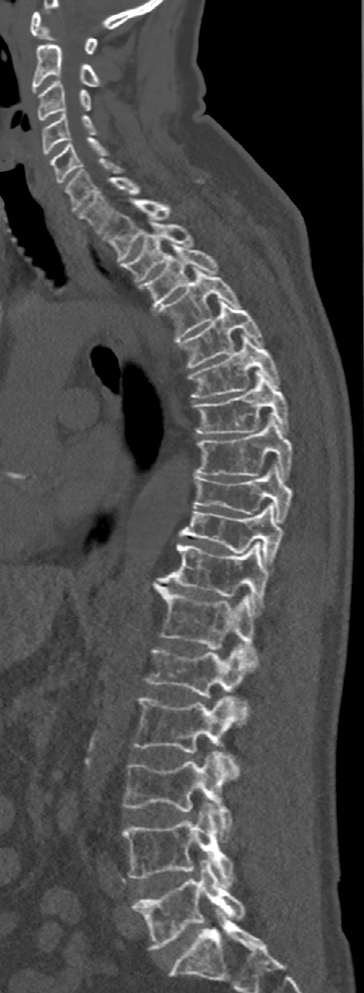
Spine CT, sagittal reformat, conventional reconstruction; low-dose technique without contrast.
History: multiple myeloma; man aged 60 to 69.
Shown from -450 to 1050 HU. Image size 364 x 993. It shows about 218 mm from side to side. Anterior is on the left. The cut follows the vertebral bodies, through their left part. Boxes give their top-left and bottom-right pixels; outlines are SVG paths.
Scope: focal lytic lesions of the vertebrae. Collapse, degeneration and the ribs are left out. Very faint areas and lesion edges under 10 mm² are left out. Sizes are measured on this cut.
Vertebrae in view: C1 to L5.
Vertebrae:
C1: x1=30 y1=11 x2=96 y2=54; C2: x1=32 y1=43 x2=99 y2=90; C3: x1=37 y1=80 x2=91 y2=119; C4: x1=42 y1=114 x2=96 y2=153; C5: x1=50 y1=138 x2=106 y2=182; C6: x1=65 y1=158 x2=122 y2=210; C7: x1=79 y1=178 x2=138 y2=233; T1: x1=102 y1=199 x2=169 y2=261; T2: x1=122 y1=223 x2=192 y2=281; T3: x1=140 y1=244 x2=217 y2=308; T4: x1=159 y1=269 x2=239 y2=341; T5: x1=180 y1=300 x2=264 y2=367; T6: x1=188 y1=335 x2=280 y2=398; T7: x1=195 y1=371 x2=288 y2=433; T8: x1=196 y1=413 x2=291 y2=478; T9: x1=193 y1=463 x2=291 y2=522; T10: x1=180 y1=504 x2=282 y2=563; T11: x1=157 y1=542 x2=269 y2=614; T12: x1=154 y1=583 x2=257 y2=670; L1: x1=146 y1=644 x2=246 y2=720; L2: x1=134 y1=696 x2=246 y2=776; L3: x1=123 y1=751 x2=231 y2=840; L4: x1=122 y1=804 x2=233 y2=887; L5: x1=131 y1=861 x2=244 y2=949
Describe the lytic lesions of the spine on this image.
Lytic lesion, 7 x 4 mm, at x1=52 y1=127 x2=58 y2=137.
Lytic lesion, 11 x 7 mm, at x1=56 y1=154 x2=70 y2=168.
Lytic lesion, 8 x 6 mm, at x1=73 y1=187 x2=83 y2=198.
Lytic lesion, 10 x 8 mm, at x1=113 y1=219 x2=127 y2=234.
Lytic lesion, 5 x 3 mm, at x1=117 y1=241 x2=123 y2=246.
Lytic lesion, 12 x 7 mm, at x1=131 y1=258 x2=149 y2=273.
Lytic lesion, 7 x 5 mm, at x1=174 y1=231 x2=184 y2=239.
Lytic lesion, 9 x 7 mm, seen as 2 separate areas, of which the first was measured, x1=154 y1=282 x2=168 y2=296 and x1=172 y1=263 x2=177 y2=271.
Lytic lesion, 16 x 8 mm, at x1=176 y1=302 x2=194 y2=327.
Lytic lesion, 18 x 12 mm, seen as 2 separate areas, of which the first was measured, outline M211 329L215 330L218 335L223 334L224 338L218 341L220 343V346L217 350H211L210 354L208 356H205L200 349V339H203L207 342L208 345H210L213 341V338L211 336Z and x1=196 y1=354 x2=201 y2=359.
Lytic lesion, 13 x 6 mm, seen as 3 separate areas, of which the first was measured, x1=208 y1=372 x2=221 y2=389, x1=219 y1=368 x2=228 y2=378 and x1=231 y1=365 x2=235 y2=373.
Lytic lesion, 7 x 6 mm, at x1=234 y1=378 x2=243 y2=387.
Lytic lesion, 28 x 16 mm, seen as 2 separate areas, of which the first was measured, outline M235 401H242L249 405L254 411H246V406H244L239 412H237L235 409H232L230 421L225 425L224 429L219 427L222 423L220 415L217 416L218 419L213 423L209 420L208 407L231 405Z and x1=245 y1=415 x2=254 y2=427.
Lytic lesion, 22 x 16 mm, seen as 2 separate areas, of which the first was measured, x1=206 y1=445 x2=236 y2=471 and x1=245 y1=443 x2=259 y2=459.
Lytic lesion, 34 x 14 mm, outline M204 482L221 487L224 490V494L235 487L242 489L243 486H247L249 489V495L257 496L256 502L252 508L245 509L241 502V497L236 501L233 498V502L231 504L218 498H211L216 492L215 488L208 493V497L206 498L203 494Z.
Lytic lesion, 19 x 15 mm, seen as 3 separate areas, of which the first was measured, x1=221 y1=521 x2=252 y2=547, x1=204 y1=517 x2=219 y2=535 and x1=195 y1=524 x2=201 y2=533.
Lytic lesion, 30 x 18 mm, seen as 2 separate areas, of which the first was measured, outline M213 559H216L218 563L224 560L227 566L229 565V561H231V563L239 570L243 569L244 562L247 560L254 561V566L249 574L237 579L233 584H229L223 589L211 583V578L209 576L211 568L204 564H207Z and x1=185 y1=554 x2=197 y2=583.
Lytic lesion, 6 x 3 mm, at x1=170 y1=618 x2=176 y2=627.
Lytic lesion, 12 x 6 mm, seen as 2 separate areas, of which the first was measured, x1=206 y1=607 x2=215 y2=625 and x1=218 y1=623 x2=223 y2=628.
Lytic lesion, 21 x 11 mm, seen as 2 separate areas, of which the first was measured, outline M200 662L202 663L201 676H193L190 682H178L173 680L176 679L179 675L184 674L188 670V668L185 667L186 664L190 663L192 665L197 666Z and x1=172 y1=662 x2=180 y2=670.
Lytic lesion, 28 x 12 mm, seen as 3 separate areas, of which the first was measured, outline M192 709L197 711V718L202 723L198 727H194L192 725L185 726L182 730H178L171 727L169 729L168 739L161 741V737L165 735V732L163 730L166 729L175 718L180 724L183 722L184 717L187 722Z, outline M152 708H160V716L156 724L155 730L151 734L153 737L151 740L149 742H141V737L148 733L149 725L146 717Z and x1=182 y1=741 x2=190 y2=746.
Lytic lesion, 33 x 17 mm, outline M182 770H190V776L187 783L182 787L181 796L176 799L142 793L143 789L141 783L137 781L139 778H145L150 783L154 775L160 776L163 778L161 787L167 794L172 789L170 785L171 777Z.
Lytic lesion, 25 x 16 mm, seen as 4 separate areas, of which the first was measured, x1=153 y1=833 x2=184 y2=865, x1=133 y1=834 x2=152 y2=855, x1=179 y1=828 x2=186 y2=837 and x1=140 y1=859 x2=148 y2=863.
Lytic lesion, 16 x 8 mm, at x1=152 y1=909 x2=169 y2=931.
Lytic lesion, 9 x 5 mm, at x1=182 y1=888 x2=190 y2=902.